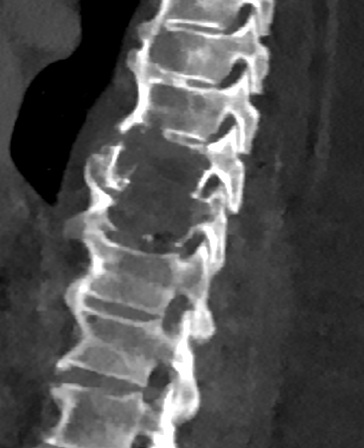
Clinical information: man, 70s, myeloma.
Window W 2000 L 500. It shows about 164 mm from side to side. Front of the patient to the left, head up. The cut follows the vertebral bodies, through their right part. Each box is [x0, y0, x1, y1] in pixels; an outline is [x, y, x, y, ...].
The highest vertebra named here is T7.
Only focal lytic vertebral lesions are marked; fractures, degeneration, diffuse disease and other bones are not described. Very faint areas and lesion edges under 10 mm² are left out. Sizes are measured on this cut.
Spine CT, sagittal reformat, virtual monoenergetic reconstruction at 40 keV; low-dose, no contrast.
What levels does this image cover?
Levels shown: T7 to L2.
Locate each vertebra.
T7: [151, 0, 274, 34]; T8: [130, 15, 270, 93]; T9: [125, 68, 259, 151]; T10: [99, 122, 244, 240]; T11: [67, 153, 226, 271]; T12: [66, 226, 213, 339]; L1: [56, 296, 198, 417]; L2: [45, 383, 174, 447]
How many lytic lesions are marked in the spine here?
Five focal osteolytic lesions.
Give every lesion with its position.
Focal osteolytic lesion, 20 mm, outline [160, 29, 171, 31, 172, 36, 177, 41, 179, 50, 176, 56, 179, 65, 177, 68, 178, 70, 173, 70, 163, 63, 153, 62, 149, 58, 149, 48, 156, 36, 160, 33].
Focal osteolytic lesion, 14 mm, outline [160, 85, 168, 85, 176, 91, 183, 92, 185, 101, 180, 101, 176, 95, 173, 95, 165, 101, 163, 105, 155, 105, 154, 100].
Focal osteolytic lesion, 52 mm, outline [135, 138, 161, 138, 196, 150, 209, 161, 196, 180, 196, 189, 188, 193, 194, 200, 185, 233, 168, 229, 174, 240, 156, 239, 154, 231, 119, 227, 108, 216, 108, 207, 120, 207, 128, 218, 135, 211, 119, 195, 130, 187, 136, 165, 120, 172, 118, 160].
Focal osteolytic lesion, 4 mm, at [88, 315, 96, 322].
Focal osteolytic lesion, 10 mm, at [67, 415, 83, 433].